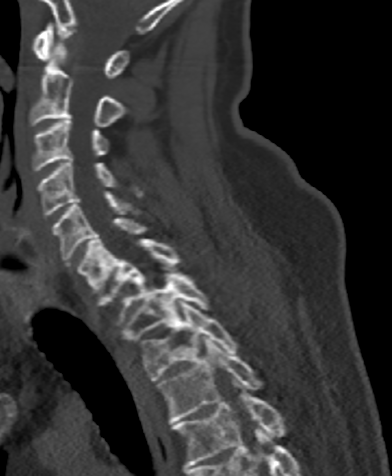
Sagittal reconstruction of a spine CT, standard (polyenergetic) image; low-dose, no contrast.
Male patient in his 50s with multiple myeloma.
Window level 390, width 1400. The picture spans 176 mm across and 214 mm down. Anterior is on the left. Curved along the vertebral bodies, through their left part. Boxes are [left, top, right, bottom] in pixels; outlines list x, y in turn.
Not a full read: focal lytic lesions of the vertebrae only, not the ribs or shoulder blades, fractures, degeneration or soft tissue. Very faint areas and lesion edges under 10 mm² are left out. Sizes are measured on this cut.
Vertebrae in view: C1 to T5.
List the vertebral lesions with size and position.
[{"label": "focal lytic lesion", "size": "12 by 8 mm", "location": "[47, 79, 68, 97]"},
{"label": "focal lytic lesion", "size": "4 by 3 mm", "location": "[41, 142, 49, 149]"},
{"label": "focal lytic lesion", "size": "6 by 4 mm", "location": "[62, 219, 70, 231]"},
{"label": "focal lytic lesion", "size": "10 by 6 mm", "location": "seen as 5 separate areas, of which the first was measured, [171, 331, 188, 347], [134, 316, 155, 330], [152, 326, 170, 337], [106, 278, 113, 292] and [110, 300, 120, 311]"},
{"label": "focal lytic lesion", "size": "12 by 6 mm", "location": "[145, 342, 166, 362]"},
{"label": "focal lytic lesion", "size": "10 by 6 mm", "location": "[196, 431, 215, 450]"},
{"label": "focal lytic lesion", "size": "6 by 3 mm", "location": "[242, 458, 248, 469]"}]